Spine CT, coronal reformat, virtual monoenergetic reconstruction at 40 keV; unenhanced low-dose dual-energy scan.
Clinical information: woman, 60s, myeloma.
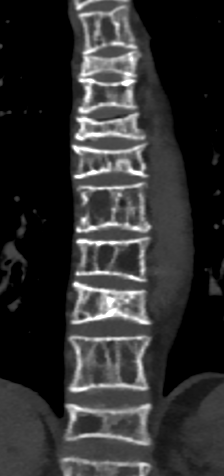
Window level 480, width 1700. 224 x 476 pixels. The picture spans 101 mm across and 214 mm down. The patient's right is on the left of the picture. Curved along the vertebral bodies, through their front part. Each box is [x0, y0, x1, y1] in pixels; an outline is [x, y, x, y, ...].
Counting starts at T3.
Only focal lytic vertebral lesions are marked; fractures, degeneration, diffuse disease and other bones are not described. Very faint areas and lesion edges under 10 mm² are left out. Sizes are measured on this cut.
The image shows T3 to L2.
Levels:
T3: [74, 0, 126, 8]
T4: [79, 6, 135, 53]
T5: [81, 53, 140, 77]
T6: [79, 79, 135, 112]
T7: [75, 114, 145, 139]
T8: [74, 144, 145, 177]
T9: [76, 183, 150, 231]
T10: [76, 238, 149, 280]
T11: [72, 282, 149, 323]
T12: [68, 335, 149, 390]
L1: [65, 404, 150, 444]
L2: [61, 458, 149, 475]
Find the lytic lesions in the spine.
| Label | Size on this cut | Position |
|---|---|---|
| focal lytic lesion | 11 x 7 mm | in 2 parts (size of the first), [100, 17, 114, 40] and [87, 18, 95, 36] |
| focal lytic lesion | 18 x 9 mm | outline [94, 85, 105, 86, 112, 89, 117, 86, 123, 86, 125, 89, 122, 92, 108, 89, 105, 94, 105, 101, 90, 104, 93, 101] |
| focal lytic lesion | 10 x 4 mm | [92, 155, 113, 169] |
| focal lytic lesion | 6 x 3 mm | [131, 156, 138, 168] |
| focal lytic lesion | 17 x 13 mm | in 4 parts (size of the first), [84, 190, 114, 224], [116, 198, 125, 222], [127, 188, 136, 202] and [129, 212, 137, 224] |
| focal lytic lesion | 15 x 12 mm | in 2 parts (size of the first), [113, 244, 138, 274] and [83, 246, 112, 270] |
| focal lytic lesion | 10 x 7 mm | in 2 parts (size of the first), [82, 294, 98, 312] and [131, 301, 137, 311] |
| focal lytic lesion | 16 x 8 mm | in 4 parts (size of the first), [120, 348, 136, 383], [90, 365, 105, 382], [96, 345, 106, 364] and [107, 342, 117, 361] |
| focal lytic lesion | 14 x 9 mm | in 2 parts (size of the first), [73, 413, 101, 433] and [111, 416, 136, 432] |
| focal lytic lesion | partly shown | in 2 parts, [116, 467, 138, 475] and [85, 467, 97, 475] |